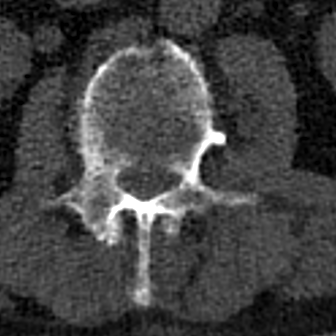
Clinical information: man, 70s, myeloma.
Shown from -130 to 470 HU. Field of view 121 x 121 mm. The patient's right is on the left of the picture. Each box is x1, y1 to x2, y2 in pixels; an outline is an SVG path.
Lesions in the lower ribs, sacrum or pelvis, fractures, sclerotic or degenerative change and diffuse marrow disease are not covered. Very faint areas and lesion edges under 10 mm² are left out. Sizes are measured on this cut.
Spine CT, axial close-up, monoenergetic 80 keV image; low-dose, no contrast.
Region: lumbar spine.
The vertebra's cross-section is at x1=51 y1=40 x2=254 y2=302.
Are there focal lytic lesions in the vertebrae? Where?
[{"label": "focal osteolytic lesion", "size": "0.9 x 0.4 cm", "location": "x1=118 y1=56 x2=141 y2=68"},
{"label": "focal osteolytic lesion", "size": "0.7 x 0.5 cm", "location": "x1=151 y1=45 x2=165 y2=63"}]